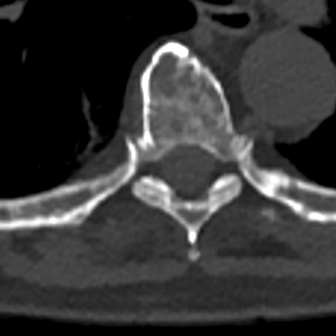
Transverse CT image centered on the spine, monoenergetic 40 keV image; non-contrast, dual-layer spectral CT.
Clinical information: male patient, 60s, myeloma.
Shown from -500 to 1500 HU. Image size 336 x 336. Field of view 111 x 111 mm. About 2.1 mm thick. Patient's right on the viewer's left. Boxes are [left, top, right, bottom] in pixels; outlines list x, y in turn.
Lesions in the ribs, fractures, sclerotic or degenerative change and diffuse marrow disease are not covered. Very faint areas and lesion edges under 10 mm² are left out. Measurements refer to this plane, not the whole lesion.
Region: thoracic spine.
Levels in the slice: T6 and T7.
The vertebra's cross-section is at [133, 43, 240, 242].
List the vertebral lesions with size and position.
Lytic lesion, 14 x 8 mm, seen as 2 separate areas, of which the first was measured, [150, 55, 175, 95] and [179, 74, 192, 84].
Total: one lytic lesion.